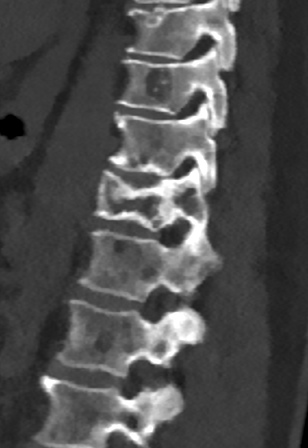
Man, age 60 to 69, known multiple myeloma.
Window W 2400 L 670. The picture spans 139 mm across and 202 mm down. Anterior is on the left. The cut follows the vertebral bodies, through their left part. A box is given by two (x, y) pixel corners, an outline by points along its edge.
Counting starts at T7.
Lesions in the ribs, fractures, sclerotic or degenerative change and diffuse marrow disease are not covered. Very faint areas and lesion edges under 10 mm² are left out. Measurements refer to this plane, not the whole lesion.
Sagittal reconstruction of a spine CT, monoenergetic 40 keV image; non-contrast, dual-layer spectral CT.
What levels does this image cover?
The image shows T7 to L2.
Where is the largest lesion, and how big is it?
2.3 x 0.9 cm lytic lesion, outline (108, 196) (115, 202) (121, 200) (157, 198) (158, 200) (152, 203) (152, 209) (156, 211) (156, 213) (152, 216) (148, 216) (138, 209) (123, 209) (114, 213) (107, 201).
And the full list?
- 1.6 x 1.1 cm lytic lesion, at (146, 68)-(170, 101).
- 2.3 x 0.9 cm lytic lesion, outline (108, 196) (115, 202) (121, 200) (157, 198) (158, 200) (152, 203) (152, 209) (156, 211) (156, 213) (152, 216) (148, 216) (138, 209) (123, 209) (114, 213) (107, 201).
- 1.0 x 0.8 cm lytic lesion, at (177, 190)-(195, 212).
- 0.6 x 0.5 cm lytic lesion, at (114, 240)-(124, 252).
- 0.7 x 0.5 cm lytic lesion, at (142, 268)-(156, 279).
- 1.3 x 0.8 cm lytic lesion, at (94, 332)-(110, 360).